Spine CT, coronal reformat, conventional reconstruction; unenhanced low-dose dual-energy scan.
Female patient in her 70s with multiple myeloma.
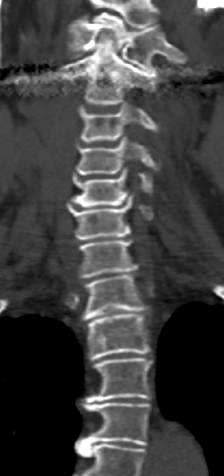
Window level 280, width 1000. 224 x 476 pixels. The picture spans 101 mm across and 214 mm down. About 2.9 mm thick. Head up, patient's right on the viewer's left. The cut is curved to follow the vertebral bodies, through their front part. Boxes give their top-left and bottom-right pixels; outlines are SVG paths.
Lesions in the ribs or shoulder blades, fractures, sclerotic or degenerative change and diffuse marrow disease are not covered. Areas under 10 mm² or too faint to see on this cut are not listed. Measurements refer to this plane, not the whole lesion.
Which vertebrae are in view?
Levels shown: C1 to T5.
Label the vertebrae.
C1: x1=69 y1=14 x2=187 y2=72
C2: x1=57 y1=32 x2=157 y2=104
C3: x1=79 y1=103 x2=157 y2=142
C4: x1=77 y1=138 x2=158 y2=174
C5: x1=71 y1=171 x2=152 y2=206
C6: x1=69 y1=201 x2=152 y2=240
C7: x1=79 y1=241 x2=137 y2=277
T1: x1=84 y1=275 x2=144 y2=318
T2: x1=88 y1=314 x2=149 y2=358
T3: x1=87 y1=358 x2=150 y2=401
T4: x1=77 y1=403 x2=148 y2=444
T5: x1=75 y1=444 x2=144 y2=475
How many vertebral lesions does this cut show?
Three focal lytic lesions.
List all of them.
- 0.6 x 0.5 cm focal lytic lesion, at x1=93 y1=118 x2=106 y2=128.
- 0.6 x 0.4 cm focal lytic lesion, at x1=86 y1=215 x2=98 y2=224.
- Partly shown focal lytic lesion, at x1=108 y1=453 x2=133 y2=475.